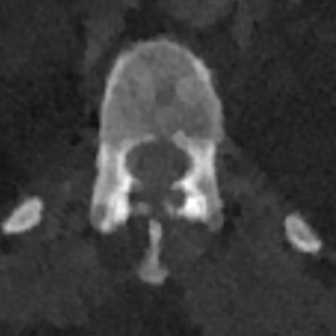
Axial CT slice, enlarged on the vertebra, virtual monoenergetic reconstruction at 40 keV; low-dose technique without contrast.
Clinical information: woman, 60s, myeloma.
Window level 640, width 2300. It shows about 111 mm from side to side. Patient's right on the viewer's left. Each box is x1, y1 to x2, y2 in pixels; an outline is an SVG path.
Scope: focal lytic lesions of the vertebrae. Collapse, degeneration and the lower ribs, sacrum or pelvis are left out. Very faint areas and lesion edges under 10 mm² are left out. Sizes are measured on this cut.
Thoracic and lumbar spine.
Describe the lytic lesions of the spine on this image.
| Label | Size on this cut | Position |
|---|---|---|
| focal lytic lesion | 8 mm | x1=155 y1=84 x2=172 y2=106 |